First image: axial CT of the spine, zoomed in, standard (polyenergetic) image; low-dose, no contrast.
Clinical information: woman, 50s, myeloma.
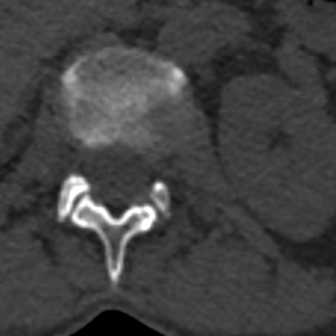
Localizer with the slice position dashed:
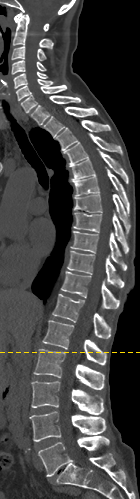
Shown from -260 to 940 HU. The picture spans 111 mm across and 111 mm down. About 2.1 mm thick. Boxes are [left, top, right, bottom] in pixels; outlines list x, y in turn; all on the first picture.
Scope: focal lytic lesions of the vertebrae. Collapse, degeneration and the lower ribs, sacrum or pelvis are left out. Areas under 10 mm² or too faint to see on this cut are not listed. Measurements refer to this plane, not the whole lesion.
Levels in the slice: L1 and L2.
Recorded lesions:
No focal lytic lesion is marked on this image.